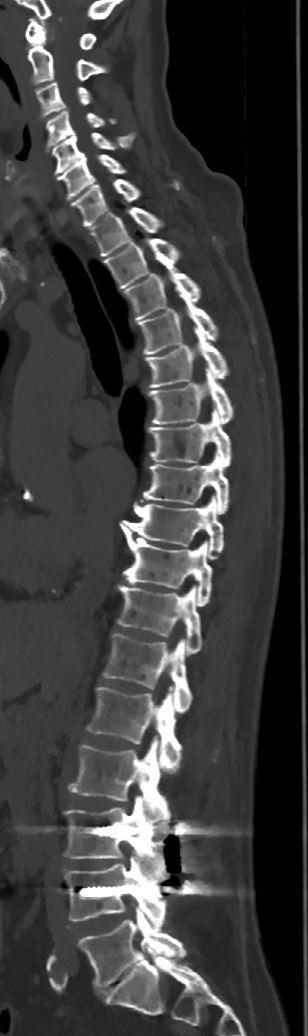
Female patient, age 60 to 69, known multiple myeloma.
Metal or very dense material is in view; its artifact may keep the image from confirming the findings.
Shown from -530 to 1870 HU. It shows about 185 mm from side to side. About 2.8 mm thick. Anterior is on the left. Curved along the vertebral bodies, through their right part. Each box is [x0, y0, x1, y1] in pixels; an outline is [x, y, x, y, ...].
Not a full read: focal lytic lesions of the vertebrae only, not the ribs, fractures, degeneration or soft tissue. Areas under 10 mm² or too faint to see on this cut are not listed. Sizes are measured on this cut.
Spine CT, sagittal reformat, monoenergetic 40 keV image; non-contrast, dual-layer spectral CT.
Levels shown: C1 to L5.
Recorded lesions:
6 x 3 mm focal osteolytic lesion, at [43, 90, 48, 98]. 9 x 8 mm focal osteolytic lesion, at [138, 289, 151, 302]. 8 x 5 mm focal osteolytic lesion, at [174, 395, 182, 407]. Focal osteolytic lesion, 17 x 8 mm, at [172, 431, 185, 458]. Focal osteolytic lesion, 7 x 3 mm, at [177, 484, 182, 495]. 5 x 3 mm focal osteolytic lesion, at [186, 487, 191, 494]. 6 x 3 mm focal osteolytic lesion, at [130, 609, 135, 617]. Focal osteolytic lesion, 6 x 4 mm, at [120, 660, 126, 668]. Focal osteolytic lesion, 6 x 3 mm, at [136, 675, 145, 680]. 7 x 6 mm focal osteolytic lesion, at [140, 653, 150, 662]. Focal osteolytic lesion, 4 x 3 mm, at [96, 903, 101, 908].
Summary: eleven focal osteolytic lesions. Largest: 17 x 8 mm.